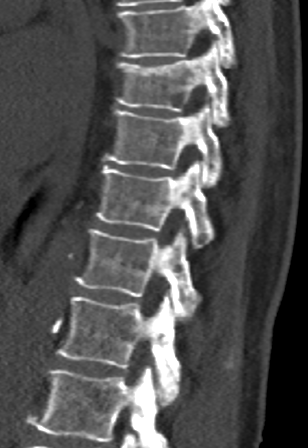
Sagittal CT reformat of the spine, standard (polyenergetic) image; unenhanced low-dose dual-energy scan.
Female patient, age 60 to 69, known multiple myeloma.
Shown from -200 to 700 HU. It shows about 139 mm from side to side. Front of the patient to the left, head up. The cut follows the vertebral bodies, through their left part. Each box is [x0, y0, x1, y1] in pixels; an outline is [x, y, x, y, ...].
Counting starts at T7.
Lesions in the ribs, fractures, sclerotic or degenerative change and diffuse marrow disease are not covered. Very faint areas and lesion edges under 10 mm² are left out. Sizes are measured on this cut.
The image shows T7 to L3.
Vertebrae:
T7: [120, 0, 228, 5]
T8: [118, 0, 234, 66]
T9: [118, 44, 228, 125]
T10: [105, 108, 221, 186]
T11: [97, 164, 213, 248]
T12: [75, 230, 198, 318]
L1: [58, 297, 180, 404]
L2: [27, 368, 167, 447]
L3: [34, 434, 137, 447]
Findings:
Lytic lesion, 7 x 5 mm, at [171, 93, 182, 106].
Summary: one lytic lesion.